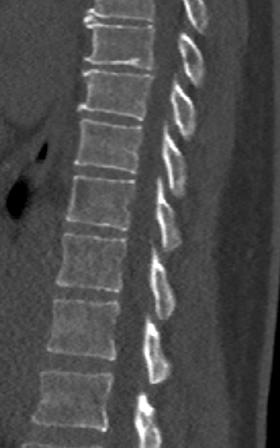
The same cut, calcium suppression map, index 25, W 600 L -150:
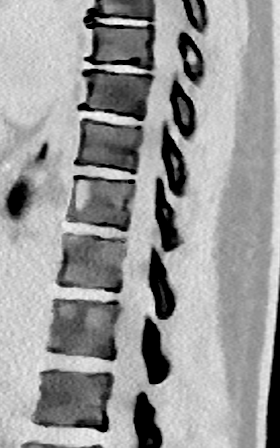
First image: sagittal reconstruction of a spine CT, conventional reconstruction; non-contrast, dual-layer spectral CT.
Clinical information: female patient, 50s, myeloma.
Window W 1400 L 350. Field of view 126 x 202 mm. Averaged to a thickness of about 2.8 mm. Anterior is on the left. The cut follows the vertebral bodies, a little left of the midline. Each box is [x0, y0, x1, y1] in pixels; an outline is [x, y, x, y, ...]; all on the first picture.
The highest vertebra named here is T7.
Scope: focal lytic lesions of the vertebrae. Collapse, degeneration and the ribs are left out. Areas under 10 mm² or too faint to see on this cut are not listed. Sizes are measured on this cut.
Vertebrae in view: T7 to L3.
Vertebrae:
T7: [89, 0, 208, 33]
T8: [84, 18, 204, 85]
T9: [78, 69, 195, 138]
T10: [74, 120, 185, 194]
T11: [66, 175, 179, 249]
T12: [55, 233, 173, 318]
L1: [47, 300, 169, 383]
L2: [33, 371, 161, 447]
L3: [23, 443, 101, 447]
Recorded lesions:
Focal osteolytic lesion, 1.4 x 0.9 cm, at [76, 180, 95, 209].
Summary: one focal osteolytic lesion.